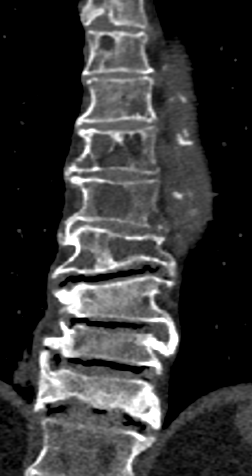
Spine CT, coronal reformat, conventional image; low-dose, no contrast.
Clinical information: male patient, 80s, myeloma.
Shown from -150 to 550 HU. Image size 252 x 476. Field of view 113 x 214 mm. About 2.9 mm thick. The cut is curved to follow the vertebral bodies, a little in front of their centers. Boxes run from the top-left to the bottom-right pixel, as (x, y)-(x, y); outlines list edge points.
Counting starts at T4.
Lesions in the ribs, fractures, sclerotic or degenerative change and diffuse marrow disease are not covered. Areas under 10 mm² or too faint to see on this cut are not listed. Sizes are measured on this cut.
Vertebrae in view: T4 to L1.
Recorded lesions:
Focal osteolytic lesion, 7 x 6 mm, at (100, 35)-(114, 49). 10 x 8 mm focal osteolytic lesion, seen as 2 separate areas, of which the first was measured, (126, 95)-(146, 114) and (118, 95)-(125, 107). 31 x 16 mm focal osteolytic lesion, outline (136, 133) (142, 142) (139, 158) (132, 159) (122, 166) (100, 166) (96, 162) (89, 167) (79, 166) (88, 156) (95, 162) (97, 157) (91, 148) (91, 142) (95, 135) (109, 136) (112, 140) (109, 148) (111, 151) (116, 143) (122, 144) (127, 135) (131, 136). 18 x 15 mm focal osteolytic lesion, at (93, 184)-(131, 218). 6 x 5 mm focal osteolytic lesion, at (147, 212)-(157, 224). 11 x 8 mm focal osteolytic lesion, at (72, 251)-(94, 268). 28 x 11 mm focal osteolytic lesion, at (108, 237)-(166, 260). Focal osteolytic lesion, 6 x 4 mm, at (74, 338)-(86, 348). Focal osteolytic lesion, 10 x 7 mm, at (100, 445)-(114, 464).
Summary: nine focal osteolytic lesions. Largest: 31 x 16 mm.